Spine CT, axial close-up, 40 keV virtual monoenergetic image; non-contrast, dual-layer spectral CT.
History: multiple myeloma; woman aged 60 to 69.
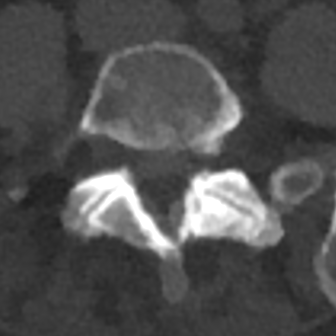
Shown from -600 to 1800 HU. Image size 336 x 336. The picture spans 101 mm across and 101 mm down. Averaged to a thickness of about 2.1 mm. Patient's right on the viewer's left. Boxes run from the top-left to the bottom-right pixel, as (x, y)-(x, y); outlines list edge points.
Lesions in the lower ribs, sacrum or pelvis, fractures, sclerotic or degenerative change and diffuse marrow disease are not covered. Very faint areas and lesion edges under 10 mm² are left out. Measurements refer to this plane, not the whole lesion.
The slice lies in the lumbar spine.
This is L5.
L5 lies at (79, 41)-(254, 299).
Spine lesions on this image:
Focal lytic lesion, 11 x 8 mm, at (95, 89)-(126, 120).
In all, one focal lytic lesion on this image.